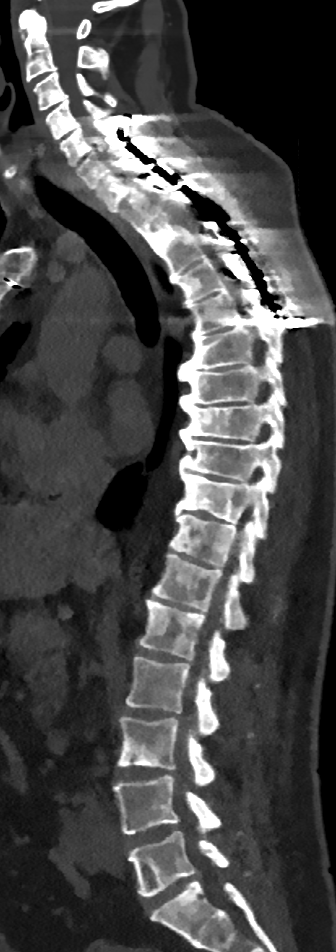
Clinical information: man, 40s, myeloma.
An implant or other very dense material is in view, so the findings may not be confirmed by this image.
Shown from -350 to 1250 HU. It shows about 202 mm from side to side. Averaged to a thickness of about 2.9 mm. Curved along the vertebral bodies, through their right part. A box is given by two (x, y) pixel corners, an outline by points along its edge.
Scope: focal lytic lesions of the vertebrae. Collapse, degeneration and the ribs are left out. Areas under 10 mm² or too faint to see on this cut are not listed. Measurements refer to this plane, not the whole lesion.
Sagittal reconstruction of a spine CT, 40 keV virtual monoenergetic image; low-dose technique without contrast.
The image shows C1 to L5.
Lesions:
Osteolytic lesion, 5 mm, at (31, 53)-(36, 60). Osteolytic lesion, 9 mm, at (231, 492)-(242, 506). 7 mm osteolytic lesion, at (191, 527)-(199, 536). 5 mm osteolytic lesion, at (201, 546)-(208, 551). Osteolytic lesion, 14 mm, at (192, 579)-(207, 600). Osteolytic lesion, 13 mm, at (165, 616)-(181, 637). 18 mm osteolytic lesion, at (141, 862)-(156, 888).
In all, seven osteolytic lesions on this image. Largest: 18 mm.